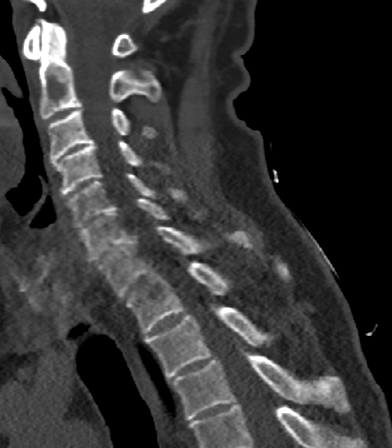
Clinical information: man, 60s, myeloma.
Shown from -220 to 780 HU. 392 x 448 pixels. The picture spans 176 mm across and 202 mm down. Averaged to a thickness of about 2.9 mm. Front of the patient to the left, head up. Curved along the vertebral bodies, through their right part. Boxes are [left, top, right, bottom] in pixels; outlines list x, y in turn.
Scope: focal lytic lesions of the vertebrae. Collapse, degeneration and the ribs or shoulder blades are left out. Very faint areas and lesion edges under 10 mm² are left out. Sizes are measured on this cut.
Sagittal CT reformat of the spine, conventional reconstruction; unenhanced low-dose dual-energy scan.
Vertebrae in view: C1 to T4.
Vertebrae:
C1: [22, 21, 136, 59]; C2: [40, 22, 160, 118]; C3: [48, 109, 156, 163]; C4: [54, 141, 140, 194]; C5: [68, 174, 184, 226]; C6: [81, 198, 167, 261]; C7: [98, 226, 251, 295]; T1: [126, 261, 288, 332]; T2: [146, 307, 269, 376]; T3: [173, 355, 349, 418]; T4: [189, 406, 365, 447]
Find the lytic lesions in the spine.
11 x 8 mm osteolytic lesion, at [48, 78, 65, 102]; attenuation near 60 HU. Osteolytic lesion, 8 x 6 mm, at [147, 283, 162, 298]. Osteolytic lesion, 6 x 4 mm, at [224, 417, 234, 427].
Total: three osteolytic lesions. The largest measures 11 x 8 mm.